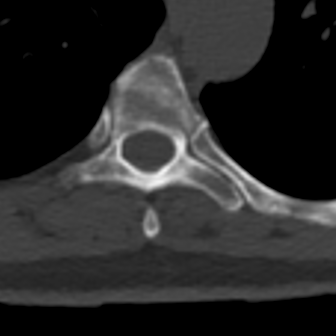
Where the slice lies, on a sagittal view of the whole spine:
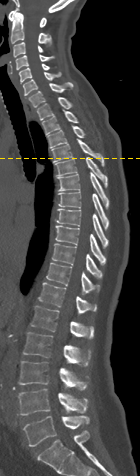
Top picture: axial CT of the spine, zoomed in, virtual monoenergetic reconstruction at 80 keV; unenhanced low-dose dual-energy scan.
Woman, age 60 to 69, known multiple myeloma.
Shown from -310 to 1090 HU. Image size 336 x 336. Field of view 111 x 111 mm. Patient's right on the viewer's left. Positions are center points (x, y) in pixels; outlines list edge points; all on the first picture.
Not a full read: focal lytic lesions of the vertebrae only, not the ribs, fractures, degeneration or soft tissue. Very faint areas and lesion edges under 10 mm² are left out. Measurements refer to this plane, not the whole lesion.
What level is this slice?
Levels in the slice: T4 and T5.
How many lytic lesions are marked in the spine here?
No lytic lesion is recorded on this cut.